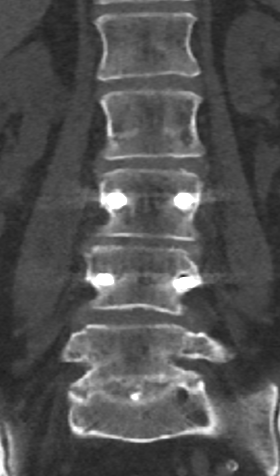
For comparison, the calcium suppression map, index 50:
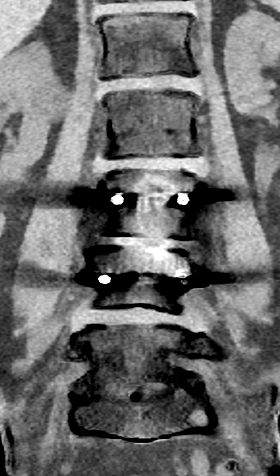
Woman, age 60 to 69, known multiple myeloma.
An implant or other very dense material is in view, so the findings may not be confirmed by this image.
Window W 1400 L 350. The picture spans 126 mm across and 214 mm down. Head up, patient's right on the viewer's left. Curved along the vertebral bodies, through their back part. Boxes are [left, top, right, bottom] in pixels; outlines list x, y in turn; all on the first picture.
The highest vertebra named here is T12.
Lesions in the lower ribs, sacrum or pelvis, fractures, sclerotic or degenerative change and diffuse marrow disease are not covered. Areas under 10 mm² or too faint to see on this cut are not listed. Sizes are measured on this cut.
First image: coronal CT reformat of the spine, conventional image; low-dose technique without contrast.
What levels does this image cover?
The image shows T12 to L5.
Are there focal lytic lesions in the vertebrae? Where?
- Lytic lesion, 0.6 x 0.4 cm, at [181, 130, 190, 143].